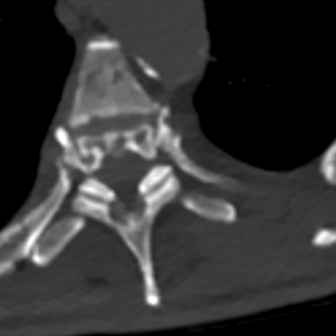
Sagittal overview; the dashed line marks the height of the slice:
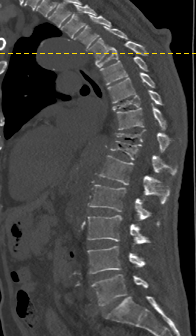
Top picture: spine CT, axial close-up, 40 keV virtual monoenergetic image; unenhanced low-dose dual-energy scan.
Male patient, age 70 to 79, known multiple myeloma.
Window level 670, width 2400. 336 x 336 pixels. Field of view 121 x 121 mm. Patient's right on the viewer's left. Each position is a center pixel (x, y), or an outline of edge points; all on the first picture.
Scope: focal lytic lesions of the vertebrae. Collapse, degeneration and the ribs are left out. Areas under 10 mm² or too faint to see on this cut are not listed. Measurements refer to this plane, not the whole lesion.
The slice cuts parts of T5, T6 and T7.
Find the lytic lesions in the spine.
[{"label": "osteolytic lesion", "size": "9 by 3 mm", "location": "in 2 parts (size of the first), center (91, 80) and center (117, 75)"}]